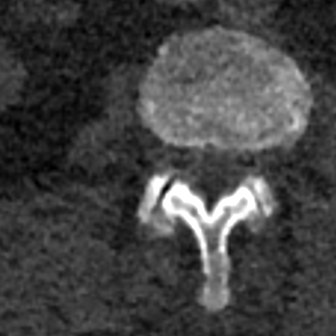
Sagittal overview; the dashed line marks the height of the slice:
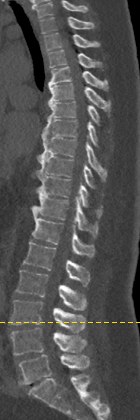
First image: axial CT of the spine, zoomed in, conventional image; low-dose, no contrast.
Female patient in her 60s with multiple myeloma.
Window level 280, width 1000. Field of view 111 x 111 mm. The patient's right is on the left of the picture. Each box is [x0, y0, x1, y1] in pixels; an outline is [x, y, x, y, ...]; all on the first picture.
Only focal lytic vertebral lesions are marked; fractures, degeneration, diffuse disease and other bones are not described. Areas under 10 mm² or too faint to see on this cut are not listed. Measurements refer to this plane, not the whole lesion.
Levels in the slice: L3 and L4.
L3 lies at [139, 28, 309, 308].
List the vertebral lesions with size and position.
No focal lytic lesion is marked on this image.